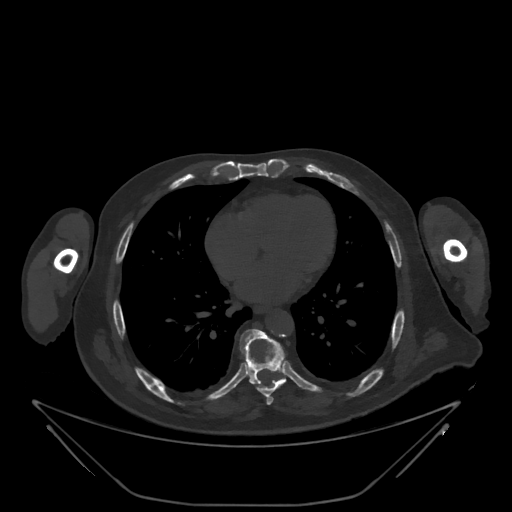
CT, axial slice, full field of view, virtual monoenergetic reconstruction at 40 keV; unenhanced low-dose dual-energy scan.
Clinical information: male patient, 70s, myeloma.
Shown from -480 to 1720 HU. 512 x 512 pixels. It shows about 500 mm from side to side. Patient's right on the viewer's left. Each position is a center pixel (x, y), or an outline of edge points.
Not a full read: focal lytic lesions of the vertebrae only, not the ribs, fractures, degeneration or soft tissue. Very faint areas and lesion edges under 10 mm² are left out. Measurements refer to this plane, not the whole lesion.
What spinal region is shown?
The slice lies in the thoracic spine.
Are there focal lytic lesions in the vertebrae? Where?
25 mm focal lytic lesion, outline (256, 339) (263, 339) (266, 341) (269, 347) (270, 345) (271, 346) (268, 350) (265, 351) (267, 354) (263, 358) (264, 362) (255, 361) (255, 358) (253, 356) (251, 357) (251, 354) (249, 352) (250, 344).